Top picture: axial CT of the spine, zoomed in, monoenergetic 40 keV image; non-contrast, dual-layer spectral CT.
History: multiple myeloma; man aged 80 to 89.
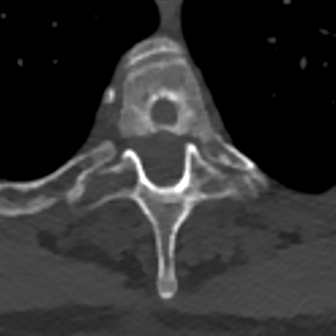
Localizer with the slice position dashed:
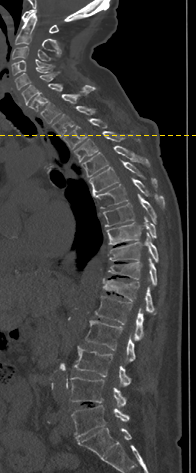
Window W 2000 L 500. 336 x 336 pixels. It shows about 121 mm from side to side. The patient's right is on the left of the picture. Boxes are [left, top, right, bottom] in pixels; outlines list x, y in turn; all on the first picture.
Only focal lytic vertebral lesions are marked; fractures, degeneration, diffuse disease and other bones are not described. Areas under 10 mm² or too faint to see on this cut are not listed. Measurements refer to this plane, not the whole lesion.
The slice cuts parts of T2, T3 and T4.
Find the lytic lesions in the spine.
10 x 8 mm lytic lesion, at [150, 100, 176, 123].
Total: one lytic lesion.